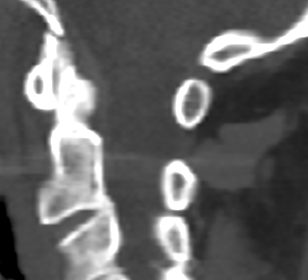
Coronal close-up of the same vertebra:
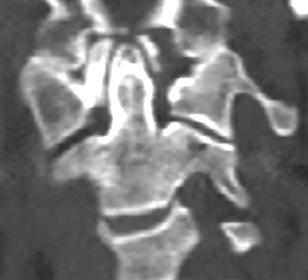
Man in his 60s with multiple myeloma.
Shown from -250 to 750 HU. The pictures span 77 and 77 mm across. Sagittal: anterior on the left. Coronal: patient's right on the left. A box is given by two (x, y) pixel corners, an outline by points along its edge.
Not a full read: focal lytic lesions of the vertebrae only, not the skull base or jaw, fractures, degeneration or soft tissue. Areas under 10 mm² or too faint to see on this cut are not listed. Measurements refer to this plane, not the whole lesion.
Sagittal and coronal CT close-ups of one vertebra, conventional image; low-dose, no contrast.
The pictures show the cervical spine.
Centered on C2. Neighbors in view: C1 and C3.
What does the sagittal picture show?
No lytic lesion was outlined on this cut.
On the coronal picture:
No lytic lesion was outlined on this cut.